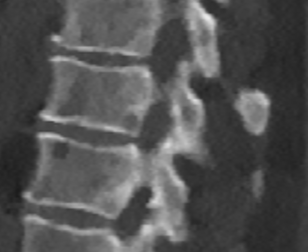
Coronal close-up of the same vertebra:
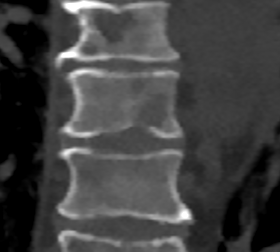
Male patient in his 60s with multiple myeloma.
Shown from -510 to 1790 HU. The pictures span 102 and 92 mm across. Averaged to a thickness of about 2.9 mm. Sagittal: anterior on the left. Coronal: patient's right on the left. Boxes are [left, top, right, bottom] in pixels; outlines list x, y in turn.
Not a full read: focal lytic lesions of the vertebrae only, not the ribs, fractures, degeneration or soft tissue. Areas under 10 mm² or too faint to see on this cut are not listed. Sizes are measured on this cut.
Two enlarged CT reformats of a vertebra, sagittal then coronal, virtual monoenergetic reconstruction at 40 keV; low-dose technique without contrast.
Region: thoracic spine.
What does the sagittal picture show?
Lytic lesion, 13 mm, at [57, 83, 88, 115].
Lytic lesion, 8 mm, at [34, 179, 50, 198].
Lytic lesion, 6 mm, at [52, 142, 68, 158].
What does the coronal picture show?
- Lytic lesion, 5 mm, at [83, 45, 96, 53].
- Lytic lesion, 14 mm, at [94, 9, 134, 46].
- Lytic lesion, 5 mm, at [130, 78, 143, 91].
- Lytic lesion, 14 mm, at [134, 94, 167, 128].
- Lytic lesion, 15 mm, at [72, 154, 110, 190].
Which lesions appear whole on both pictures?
Sagittal [57, 83, 88, 115] matches coronal [134, 94, 167, 128]; AP 10 mm, transverse 11 mm, craniocaudal 11 mm.